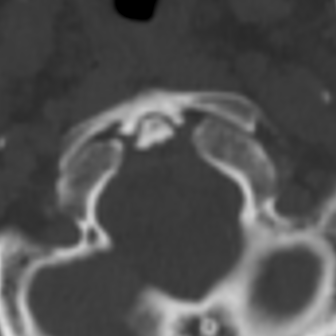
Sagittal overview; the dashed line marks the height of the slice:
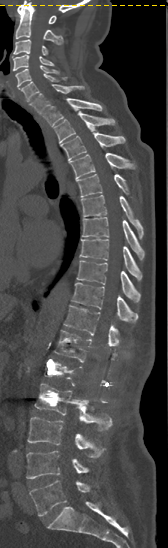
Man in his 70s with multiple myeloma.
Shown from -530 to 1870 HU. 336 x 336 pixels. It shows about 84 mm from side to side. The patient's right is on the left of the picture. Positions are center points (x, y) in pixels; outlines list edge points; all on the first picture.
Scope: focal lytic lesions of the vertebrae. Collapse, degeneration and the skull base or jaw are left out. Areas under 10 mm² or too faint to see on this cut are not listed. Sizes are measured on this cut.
Top picture: transverse CT image centered on the spine, conventional reconstruction; unenhanced low-dose dual-energy scan.
Levels in the slice: C1 and C2.
Lesions:
No lytic lesion was outlined on this cut.